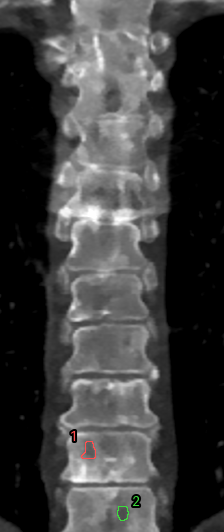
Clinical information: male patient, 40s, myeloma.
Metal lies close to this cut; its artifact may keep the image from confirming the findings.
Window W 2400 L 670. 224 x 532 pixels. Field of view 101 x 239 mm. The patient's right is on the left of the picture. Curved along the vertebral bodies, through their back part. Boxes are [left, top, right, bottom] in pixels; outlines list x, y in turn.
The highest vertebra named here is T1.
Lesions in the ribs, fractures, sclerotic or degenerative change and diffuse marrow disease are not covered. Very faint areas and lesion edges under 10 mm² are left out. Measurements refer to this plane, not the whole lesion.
Coronal reconstruction of a spine CT, monoenergetic 40 keV image; non-contrast, dual-layer spectral CT.
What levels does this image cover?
Vertebrae in view: T1 to T11.
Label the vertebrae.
T1: [71, 0, 152, 40]
T2: [71, 29, 152, 92]
T3: [75, 75, 152, 119]
T4: [73, 118, 148, 168]
T5: [67, 168, 144, 218]
T6: [67, 218, 146, 271]
T7: [67, 274, 148, 320]
T8: [67, 325, 150, 373]
T9: [60, 379, 157, 427]
T10: [62, 432, 155, 482]
T11: [62, 487, 159, 531]
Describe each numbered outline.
1. Focal lytic lesion, 8 mm, at [82, 442, 94, 457].
2. Focal lytic lesion, 6 mm, at [118, 507, 127, 519].